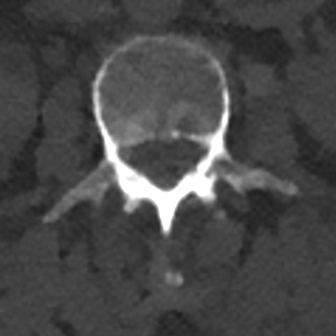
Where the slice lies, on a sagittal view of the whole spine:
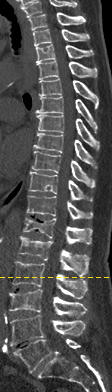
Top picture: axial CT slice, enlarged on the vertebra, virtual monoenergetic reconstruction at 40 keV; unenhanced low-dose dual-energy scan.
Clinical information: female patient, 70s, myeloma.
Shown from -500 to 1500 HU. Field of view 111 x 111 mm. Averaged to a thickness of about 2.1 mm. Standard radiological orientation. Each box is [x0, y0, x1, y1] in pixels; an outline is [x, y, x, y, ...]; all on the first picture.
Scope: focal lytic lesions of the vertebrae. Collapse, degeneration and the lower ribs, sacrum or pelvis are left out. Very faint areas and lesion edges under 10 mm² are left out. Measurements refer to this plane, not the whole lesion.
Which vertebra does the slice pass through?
Level: L2.
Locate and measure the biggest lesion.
8 by 5 mm focal lytic lesion, at [175, 116, 199, 131].